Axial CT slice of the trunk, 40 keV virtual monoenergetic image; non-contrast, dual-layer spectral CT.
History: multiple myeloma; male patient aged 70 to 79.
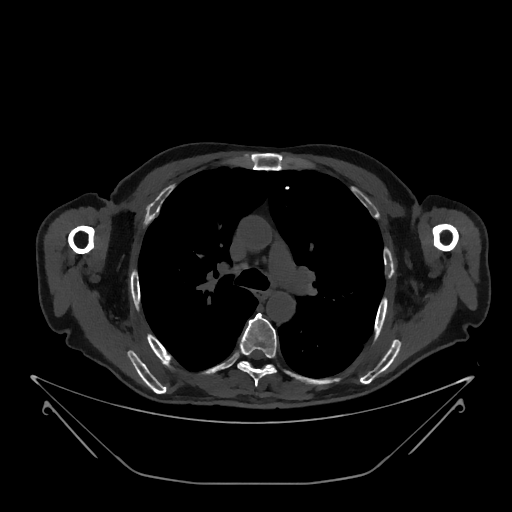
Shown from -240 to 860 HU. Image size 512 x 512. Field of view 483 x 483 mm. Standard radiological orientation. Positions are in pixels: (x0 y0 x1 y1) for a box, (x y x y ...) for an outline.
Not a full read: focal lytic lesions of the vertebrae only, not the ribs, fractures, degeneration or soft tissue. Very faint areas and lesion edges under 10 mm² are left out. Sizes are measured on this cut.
Thoracic spine.
Vertebra: (237 314 276 385).
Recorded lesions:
No lytic lesion is recorded on this cut.